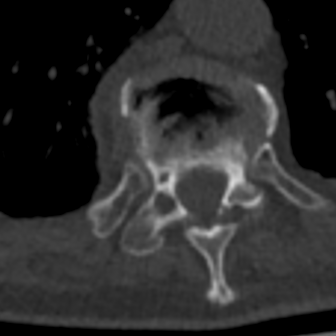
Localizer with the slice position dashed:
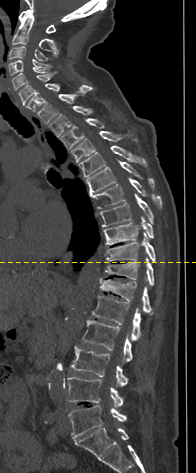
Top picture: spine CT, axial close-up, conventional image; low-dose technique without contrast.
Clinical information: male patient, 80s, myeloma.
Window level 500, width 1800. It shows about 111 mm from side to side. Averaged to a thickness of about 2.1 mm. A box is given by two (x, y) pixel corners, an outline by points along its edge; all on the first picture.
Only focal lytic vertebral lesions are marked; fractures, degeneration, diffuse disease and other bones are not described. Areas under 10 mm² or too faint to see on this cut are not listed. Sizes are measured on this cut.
Levels in the slice: T10 and T11.
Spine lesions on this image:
Focal osteolytic lesion, 5 by 4 mm, at (157, 197)-(171, 210).
Total: one focal osteolytic lesion.